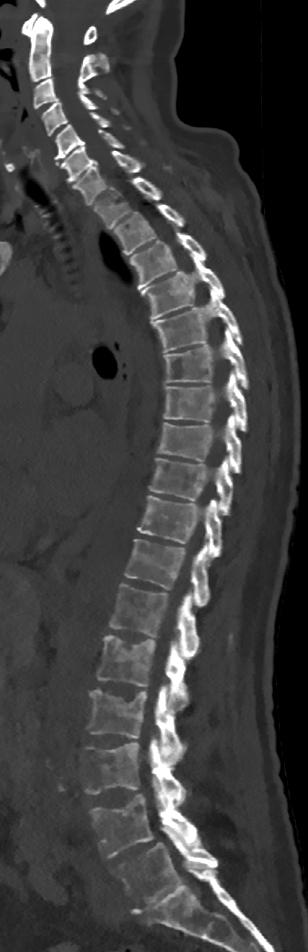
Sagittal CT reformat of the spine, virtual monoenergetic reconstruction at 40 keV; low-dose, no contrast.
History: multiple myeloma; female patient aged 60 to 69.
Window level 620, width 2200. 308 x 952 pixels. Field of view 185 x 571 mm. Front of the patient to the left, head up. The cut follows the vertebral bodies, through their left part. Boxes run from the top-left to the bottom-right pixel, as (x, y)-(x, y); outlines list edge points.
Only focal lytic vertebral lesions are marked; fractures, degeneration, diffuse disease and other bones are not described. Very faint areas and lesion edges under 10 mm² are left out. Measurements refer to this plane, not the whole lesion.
Levels shown: C1 to L5.
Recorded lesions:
[{"label": "lytic lesion", "size": "13 by 8 mm", "location": "(171, 358)-(183, 378)"},
{"label": "lytic lesion", "size": "4 by 3 mm", "location": "(163, 465)-(168, 471)"},
{"label": "lytic lesion", "size": "7 by 4 mm", "location": "(121, 619)-(132, 625)"},
{"label": "lytic lesion", "size": "4 by 3 mm", "location": "(129, 596)-(133, 602)"},
{"label": "lytic lesion", "size": "12 by 5 mm", "location": "(100, 663)-(116, 676)"},
{"label": "lytic lesion", "size": "23 by 14 mm", "location": "outline (95, 756) (96, 758) (100, 759) (105, 759) (109, 756) (113, 756) (113, 761) (109, 764) (106, 762) (101, 762) (99, 764) (99, 777) (101, 784) (93, 788) (94, 782) (88, 774) (88, 759) (94, 760)"},
{"label": "lytic lesion", "size": "6 by 5 mm", "location": "(134, 806)-(142, 813)"},
{"label": "lytic lesion", "size": "7 by 4 mm", "location": "(152, 863)-(159, 874)"}]